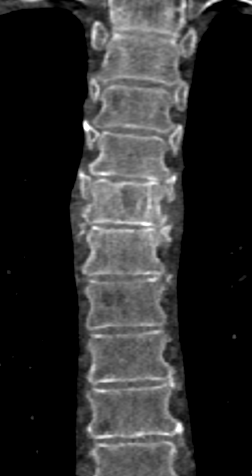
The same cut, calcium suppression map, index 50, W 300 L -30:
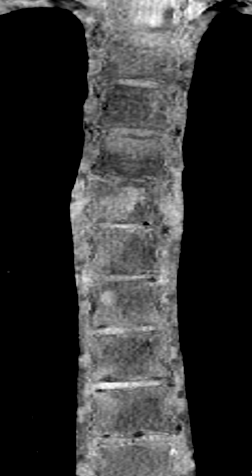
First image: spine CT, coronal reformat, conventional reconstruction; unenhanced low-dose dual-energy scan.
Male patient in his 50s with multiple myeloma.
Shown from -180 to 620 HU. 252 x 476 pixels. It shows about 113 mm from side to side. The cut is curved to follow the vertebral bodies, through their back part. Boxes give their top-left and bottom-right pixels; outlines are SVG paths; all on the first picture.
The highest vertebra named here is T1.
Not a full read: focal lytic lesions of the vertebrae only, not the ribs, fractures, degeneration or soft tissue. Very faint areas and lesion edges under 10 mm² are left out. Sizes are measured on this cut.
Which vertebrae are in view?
The image shows T1 to T10.
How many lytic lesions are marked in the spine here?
Four focal lytic lesions.
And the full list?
- 5 x 3 mm focal lytic lesion, at x1=108 y1=58 x2=118 y2=64.
- 7 x 5 mm focal lytic lesion, at x1=102 y1=291 x2=113 y2=305.
- 14 x 6 mm focal lytic lesion, at x1=92 y1=395 x2=118 y2=417.
- 6 x 5 mm focal lytic lesion, at x1=97 y1=419 x2=109 y2=431.